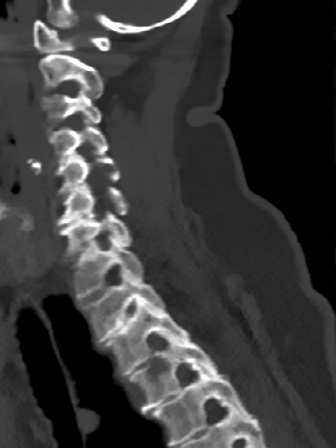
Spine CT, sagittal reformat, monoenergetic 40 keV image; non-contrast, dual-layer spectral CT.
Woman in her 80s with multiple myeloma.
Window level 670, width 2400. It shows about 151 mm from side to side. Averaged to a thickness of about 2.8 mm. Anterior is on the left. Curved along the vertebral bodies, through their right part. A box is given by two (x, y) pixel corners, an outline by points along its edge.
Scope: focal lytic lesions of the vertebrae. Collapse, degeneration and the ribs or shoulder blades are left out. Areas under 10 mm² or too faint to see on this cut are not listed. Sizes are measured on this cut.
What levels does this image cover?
Levels shown: C1 to T6.
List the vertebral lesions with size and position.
- 11 by 8 mm osteolytic lesion, at (149, 357)-(166, 381).